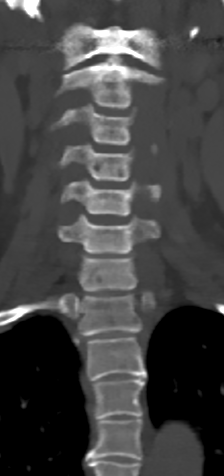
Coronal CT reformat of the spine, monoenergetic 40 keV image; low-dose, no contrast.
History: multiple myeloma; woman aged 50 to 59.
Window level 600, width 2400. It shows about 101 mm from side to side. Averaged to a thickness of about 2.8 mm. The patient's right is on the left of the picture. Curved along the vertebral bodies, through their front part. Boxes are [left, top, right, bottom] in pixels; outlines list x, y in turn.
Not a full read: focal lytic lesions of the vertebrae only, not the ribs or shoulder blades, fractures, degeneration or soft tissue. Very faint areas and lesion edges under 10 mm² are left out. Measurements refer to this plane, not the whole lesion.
Vertebrae in view: C1 to T5.
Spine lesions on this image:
8 mm lytic lesion, at [86, 268, 98, 281].
In all, one lytic lesion on this image.